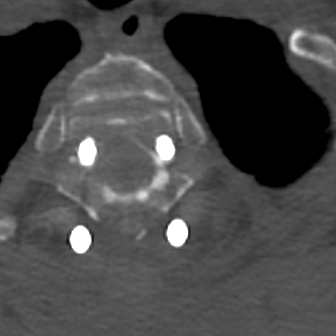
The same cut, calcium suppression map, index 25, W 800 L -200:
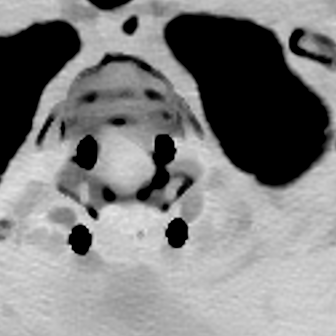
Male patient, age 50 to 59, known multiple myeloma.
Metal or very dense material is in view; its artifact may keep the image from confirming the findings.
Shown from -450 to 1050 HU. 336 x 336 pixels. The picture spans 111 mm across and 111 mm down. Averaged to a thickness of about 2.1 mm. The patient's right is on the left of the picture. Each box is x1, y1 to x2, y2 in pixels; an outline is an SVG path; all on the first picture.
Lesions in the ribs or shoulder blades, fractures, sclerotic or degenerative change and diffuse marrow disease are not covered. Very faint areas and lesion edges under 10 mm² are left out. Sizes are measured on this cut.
Top picture: axial CT slice, enlarged on the vertebra, conventional reconstruction; low-dose technique without contrast.
Thoracic spine.
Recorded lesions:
No lytic lesion is recorded on this cut.